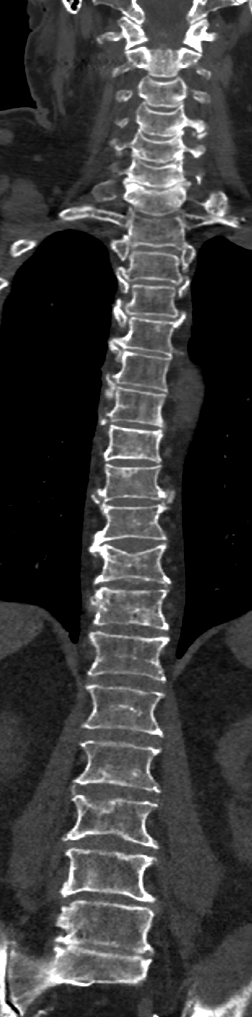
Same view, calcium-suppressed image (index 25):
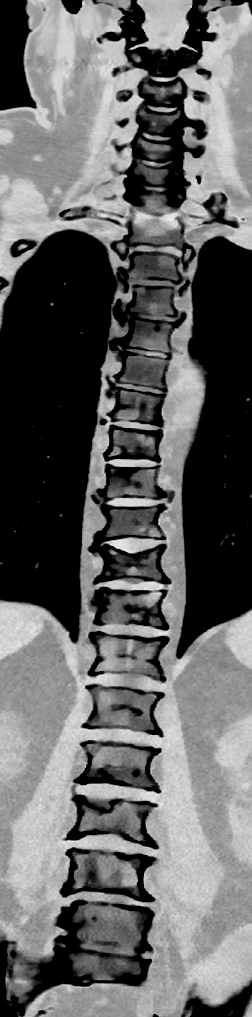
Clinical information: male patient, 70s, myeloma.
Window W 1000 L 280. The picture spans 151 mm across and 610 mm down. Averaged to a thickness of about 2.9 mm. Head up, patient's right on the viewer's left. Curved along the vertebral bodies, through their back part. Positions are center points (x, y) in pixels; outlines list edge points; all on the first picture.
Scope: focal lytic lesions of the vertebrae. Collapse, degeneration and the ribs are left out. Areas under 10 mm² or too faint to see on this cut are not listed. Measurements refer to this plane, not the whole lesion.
Top picture: spine CT, coronal reformat, conventional image; non-contrast, dual-layer spectral CT.
The image shows C1 to L5.
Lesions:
14 x 4 mm lytic lesion, at center (158, 147). Lytic lesion, 4 x 3 mm, at center (174, 223). Lytic lesion, 14 x 8 mm, at center (85, 820). Lytic lesion, 16 x 10 mm, at center (128, 874).
In all, four lytic lesions on this image. Largest: 16 x 10 mm.